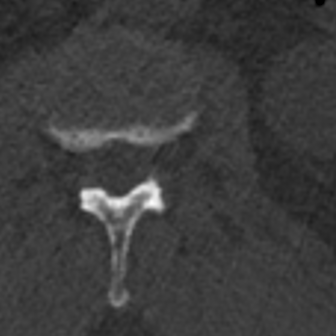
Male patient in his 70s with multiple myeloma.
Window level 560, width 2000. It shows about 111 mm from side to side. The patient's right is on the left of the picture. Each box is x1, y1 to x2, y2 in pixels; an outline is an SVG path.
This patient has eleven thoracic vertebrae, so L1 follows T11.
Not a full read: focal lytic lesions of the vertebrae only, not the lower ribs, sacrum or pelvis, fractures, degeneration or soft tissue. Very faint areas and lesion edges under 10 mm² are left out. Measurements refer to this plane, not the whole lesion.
Axial CT of the spine, zoomed in, conventional reconstruction; unenhanced low-dose dual-energy scan.
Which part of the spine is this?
The slice lies in the lumbar spine.
The slice passes through L2.
The vertebra's cross-section is at x1=52 y1=120 x2=190 y2=305.
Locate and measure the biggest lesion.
No lytic lesion is recorded on this cut.